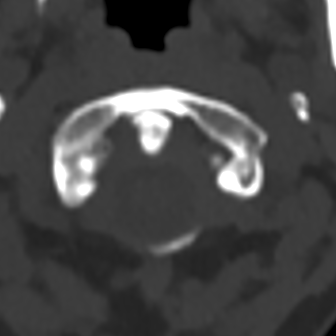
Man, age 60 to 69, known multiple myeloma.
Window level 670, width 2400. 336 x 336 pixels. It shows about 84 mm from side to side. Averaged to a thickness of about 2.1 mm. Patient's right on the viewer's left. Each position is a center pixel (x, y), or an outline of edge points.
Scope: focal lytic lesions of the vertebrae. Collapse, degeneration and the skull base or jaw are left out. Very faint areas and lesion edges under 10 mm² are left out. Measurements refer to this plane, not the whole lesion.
Axial CT slice, enlarged on the vertebra, monoenergetic 40 keV image; non-contrast, dual-layer spectral CT.
Levels in the slice: C1 and C2.
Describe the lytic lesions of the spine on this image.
No focal lytic lesion is marked on this image.